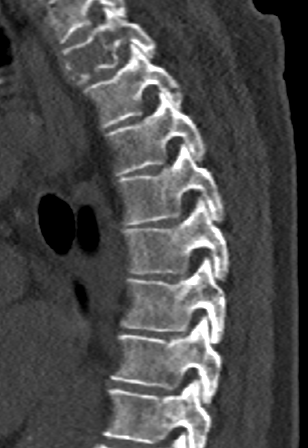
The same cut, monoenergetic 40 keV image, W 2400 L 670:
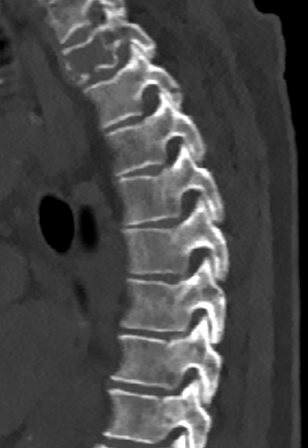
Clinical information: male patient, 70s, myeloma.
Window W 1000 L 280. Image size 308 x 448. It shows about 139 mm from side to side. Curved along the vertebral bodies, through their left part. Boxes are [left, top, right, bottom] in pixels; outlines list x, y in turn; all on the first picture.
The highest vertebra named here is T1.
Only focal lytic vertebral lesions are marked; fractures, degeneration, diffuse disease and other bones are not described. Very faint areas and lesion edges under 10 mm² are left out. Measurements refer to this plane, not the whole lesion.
First image: sagittal CT reformat of the spine, conventional reconstruction; non-contrast, dual-layer spectral CT.
Vertebrae in view: T1 to T9.
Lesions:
Focal lytic lesion, 2.0 x 1.3 cm, at [69, 37, 113, 69]. Focal lytic lesion, 0.6 x 0.5 cm, at [142, 193, 152, 205].
In all, two focal lytic lesions on this image. The largest measures 2.0 x 1.3 cm.